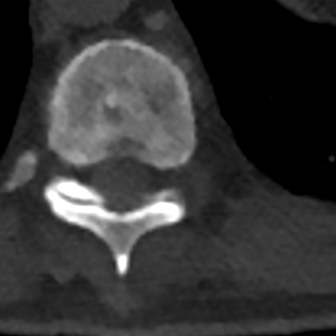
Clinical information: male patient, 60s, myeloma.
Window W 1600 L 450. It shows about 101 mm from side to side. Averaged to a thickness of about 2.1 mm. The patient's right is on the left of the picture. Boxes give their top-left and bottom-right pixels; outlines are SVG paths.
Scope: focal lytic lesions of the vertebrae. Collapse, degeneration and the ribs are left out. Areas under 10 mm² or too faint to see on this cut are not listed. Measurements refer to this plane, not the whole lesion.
Axial CT of the spine, zoomed in, 40 keV virtual monoenergetic image; unenhanced low-dose dual-energy scan.
Region: thoracic spine.
The slice cuts parts of T10 and T11.
The vertebra's cross-section is at x1=48 y1=40 x2=197 y2=272.
Lesions:
- Lytic lesion, 12 by 8 mm, outline M169 77L174 80V99L166 100L161 97L158 102L164 109L153 113L146 102L143 90L154 85L163 88Z.